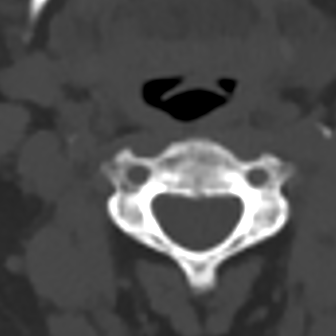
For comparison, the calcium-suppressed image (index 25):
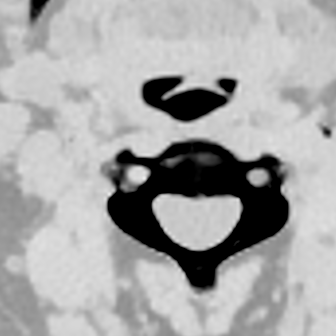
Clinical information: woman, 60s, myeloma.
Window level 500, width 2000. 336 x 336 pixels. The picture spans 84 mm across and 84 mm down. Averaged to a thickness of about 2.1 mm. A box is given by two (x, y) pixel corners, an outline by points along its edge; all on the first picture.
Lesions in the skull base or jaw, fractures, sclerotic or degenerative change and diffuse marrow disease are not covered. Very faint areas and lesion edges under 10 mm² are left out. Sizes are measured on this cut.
Top picture: axial CT of the spine, zoomed in, virtual monoenergetic reconstruction at 40 keV; low-dose, no contrast.
The slice lies in the cervical spine.
Level: C3.
The vertebra's cross-section is at (104, 138)-(291, 290).
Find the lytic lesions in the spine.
No lytic lesion was outlined on this cut.